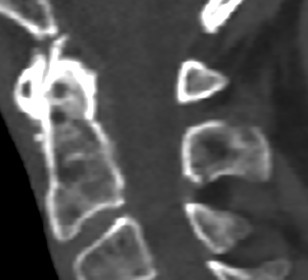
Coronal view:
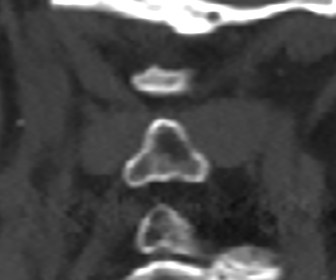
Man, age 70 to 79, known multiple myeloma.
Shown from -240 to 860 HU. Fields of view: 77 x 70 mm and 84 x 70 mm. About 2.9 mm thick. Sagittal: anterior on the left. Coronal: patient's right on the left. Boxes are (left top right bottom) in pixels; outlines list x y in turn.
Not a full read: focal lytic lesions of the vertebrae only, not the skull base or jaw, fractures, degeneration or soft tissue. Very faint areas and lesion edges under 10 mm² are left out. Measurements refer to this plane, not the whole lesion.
Two enlarged CT reformats of a vertebra, sagittal then coronal, conventional image; low-dose technique without contrast.
Region: cervical spine.
The pictures are centered on C2. Also in view: C1, C3 and C4.
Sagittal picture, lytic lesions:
| Label | Size on this cut | Position |
|---|---|---|
| focal osteolytic lesion | 8 x 7 mm | in 2 parts (size of the first), (58 153 84 183) and (83 180 100 194) |
| focal osteolytic lesion | 6 x 4 mm | (206 137 224 157) |
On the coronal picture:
| Label | Size on this cut | Position |
|---|---|---|
| focal osteolytic lesion | 7 x 4 mm | (161 134 183 157) |
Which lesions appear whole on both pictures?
Sagittal (206 137 224 157) matches coronal (161 134 183 157); AP 5 mm, transverse 6 mm, craniocaudal 6 mm.